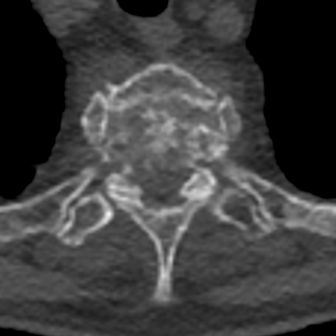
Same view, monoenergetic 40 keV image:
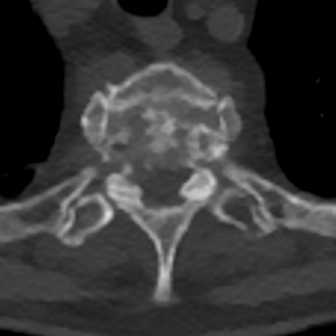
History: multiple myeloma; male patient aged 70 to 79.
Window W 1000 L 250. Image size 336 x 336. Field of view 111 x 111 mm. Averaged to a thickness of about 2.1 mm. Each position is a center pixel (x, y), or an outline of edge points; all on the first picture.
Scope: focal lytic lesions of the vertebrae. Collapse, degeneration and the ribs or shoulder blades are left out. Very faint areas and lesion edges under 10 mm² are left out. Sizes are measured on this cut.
First image: transverse CT image centered on the spine, conventional image; low-dose, no contrast.
Region: thoracic spine.
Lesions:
No lytic lesion was outlined on this cut.